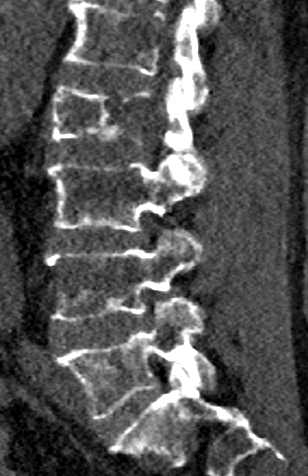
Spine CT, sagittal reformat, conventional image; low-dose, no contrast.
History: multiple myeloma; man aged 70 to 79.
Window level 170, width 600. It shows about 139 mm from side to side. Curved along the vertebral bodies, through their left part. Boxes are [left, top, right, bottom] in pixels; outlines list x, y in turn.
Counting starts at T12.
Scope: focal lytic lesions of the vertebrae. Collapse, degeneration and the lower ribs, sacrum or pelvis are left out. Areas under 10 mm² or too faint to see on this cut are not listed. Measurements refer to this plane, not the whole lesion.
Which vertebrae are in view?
The image shows T12 to L5.
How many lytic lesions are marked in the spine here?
Five lytic lesions.
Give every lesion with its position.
1.7 x 1.2 cm lytic lesion, at [124, 18, 153, 51].
2.2 x 1.9 cm lytic lesion, in 2 parts (size of the first), outline [112, 96, 120, 98, 122, 103, 127, 103, 133, 98, 147, 98, 151, 101, 149, 108, 142, 117, 142, 132, 140, 134, 126, 137, 123, 134, 124, 130, 118, 123, 109, 123, 111, 115, 104, 102] and [59, 95, 99, 131].
3.7 x 1.6 cm lytic lesion, outline [124, 168, 137, 169, 142, 183, 147, 188, 146, 197, 125, 204, 122, 200, 112, 202, 111, 196, 81, 199, 74, 195, 74, 189, 80, 180, 72, 179, 68, 175, 70, 170, 116, 172].
2.4 x 1.9 cm lytic lesion, in 2 parts (size of the first), outline [130, 257, 140, 260, 140, 269, 144, 275, 140, 281, 129, 287, 129, 293, 134, 299, 131, 306, 128, 306, 124, 302, 128, 299, 129, 294, 113, 295, 111, 291, 106, 290, 104, 279, 100, 276, 104, 273, 107, 259] and [56, 258, 91, 298].
1.5 x 0.7 cm lytic lesion, outline [115, 350, 118, 350, 120, 353, 120, 359, 123, 365, 129, 370, 131, 377, 122, 380, 119, 376, 117, 367, 108, 362, 107, 357].